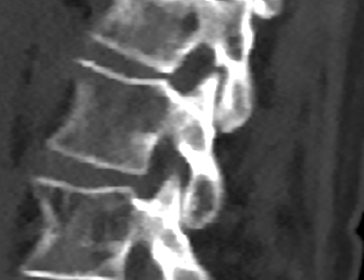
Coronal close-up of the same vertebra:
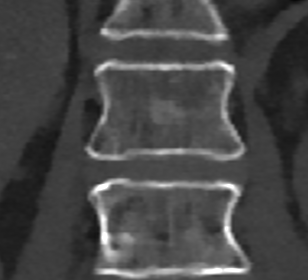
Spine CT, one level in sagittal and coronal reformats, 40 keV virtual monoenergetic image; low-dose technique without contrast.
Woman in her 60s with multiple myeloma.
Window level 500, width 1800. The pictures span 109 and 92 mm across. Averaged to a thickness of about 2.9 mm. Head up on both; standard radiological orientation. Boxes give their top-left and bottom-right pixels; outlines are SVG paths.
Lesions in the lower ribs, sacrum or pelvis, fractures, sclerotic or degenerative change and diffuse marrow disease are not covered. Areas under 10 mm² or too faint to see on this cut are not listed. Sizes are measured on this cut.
Thoracic and lumbar spine.
Centered on L1. Neighbors in view: T11, T12 and L2.
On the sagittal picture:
- Focal osteolytic lesion, 1.0 x 0.6 cm, at x1=178 y1=13 x2=198 y2=42.
- Focal osteolytic lesion, 1.3 x 1.0 cm, at x1=114 y1=99 x2=153 y2=132.
- Focal osteolytic lesion, 1.0 x 0.7 cm, outline M56 190L61 191L64 203L76 204L63 222L56 218L50 203Z.
- Focal osteolytic lesion, 1.7 x 1.0 cm, at x1=86 y1=205 x2=130 y2=246.
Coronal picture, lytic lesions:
- Focal osteolytic lesion, partly visible, outline M141 0H158L161 6L153 12L149 27H129L131 23L143 18Z.
- Focal osteolytic lesion, partly visible, at x1=171 y1=0 x2=183 y2=15.
- Focal osteolytic lesion, 0.6 x 0.3 cm, at x1=93 y1=133 x2=106 y2=150.
- Focal osteolytic lesion, 1.3 x 0.8 cm, outline M136 106L147 108L152 120L151 125L156 128L146 137L152 142L151 147H141L142 125L138 119L135 133H130L128 121L131 117L124 114Z.
- Focal osteolytic lesion, 0.9 x 0.6 cm, at x1=176 y1=90 x2=203 y2=109.
- Focal osteolytic lesion, 1.5 x 0.7 cm, outline M133 195L142 198L146 211L124 210L119 231L111 235L107 229L115 217L111 209Z.
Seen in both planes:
The lesion at x1=114 y1=99 x2=153 y2=132 (sagittal) is the one at x1=124 y1=106 x2=156 y2=147 (coronal): 12 mm front to back, 10 mm side to side, 12 mm tall.
Sagittal x1=86 y1=205 x2=130 y2=246 matches coronal x1=107 y1=195 x2=146 y2=235; AP 13 mm, transverse 12 mm, craniocaudal 12 mm.